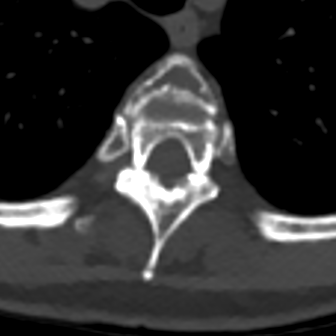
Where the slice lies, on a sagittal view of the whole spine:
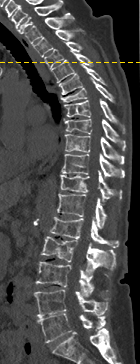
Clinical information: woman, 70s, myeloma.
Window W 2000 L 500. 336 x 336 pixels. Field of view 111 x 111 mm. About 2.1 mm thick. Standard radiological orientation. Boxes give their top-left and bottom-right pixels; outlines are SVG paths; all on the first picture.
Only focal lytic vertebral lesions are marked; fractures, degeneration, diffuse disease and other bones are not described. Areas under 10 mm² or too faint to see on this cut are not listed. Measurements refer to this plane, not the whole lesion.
First image: axial CT of the spine, zoomed in, virtual monoenergetic reconstruction at 40 keV; low-dose technique without contrast.
The slice cuts parts of T3 and T4.
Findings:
| Label | Size on this cut | Position |
|---|---|---|
| lytic lesion | 19 x 10 mm | outline M175 67L187 68V71L199 83V91L204 94V98H200L186 87H178L169 82L152 90L148 89L152 83Z |